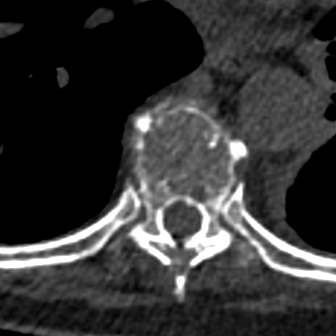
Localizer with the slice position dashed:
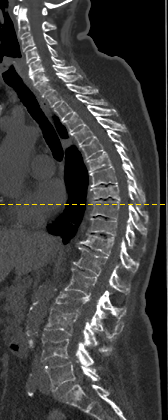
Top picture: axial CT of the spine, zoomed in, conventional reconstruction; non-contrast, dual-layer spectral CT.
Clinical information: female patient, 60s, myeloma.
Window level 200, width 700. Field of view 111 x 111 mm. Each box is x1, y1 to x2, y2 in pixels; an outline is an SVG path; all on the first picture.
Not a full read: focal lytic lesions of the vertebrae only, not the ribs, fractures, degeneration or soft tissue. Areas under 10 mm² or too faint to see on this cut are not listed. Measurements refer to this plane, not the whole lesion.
Levels in the slice: T8 and T9.
The vertebra's cross-section is at x1=132 y1=105 x2=253 y2=258.
Findings:
6 by 5 mm focal lytic lesion, at x1=191 y1=186 x2=206 y2=200.
In all, one focal lytic lesion on this image.